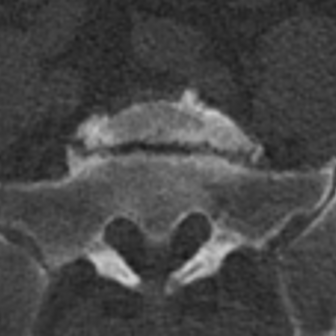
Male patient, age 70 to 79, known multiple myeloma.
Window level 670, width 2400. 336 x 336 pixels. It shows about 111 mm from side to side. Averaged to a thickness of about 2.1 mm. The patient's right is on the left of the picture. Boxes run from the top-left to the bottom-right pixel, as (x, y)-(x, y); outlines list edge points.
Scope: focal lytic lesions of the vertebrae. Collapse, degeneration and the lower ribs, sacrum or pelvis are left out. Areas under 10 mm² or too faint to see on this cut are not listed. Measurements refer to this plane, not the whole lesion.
Spine CT, axial close-up, standard (polyenergetic) image; unenhanced low-dose dual-energy scan.
Region: lumbar spine.
The slice passes through L5.
The vertebra's cross-section is at (78, 91)-(249, 149).
Recorded lesions:
No lytic lesion is recorded on this cut.